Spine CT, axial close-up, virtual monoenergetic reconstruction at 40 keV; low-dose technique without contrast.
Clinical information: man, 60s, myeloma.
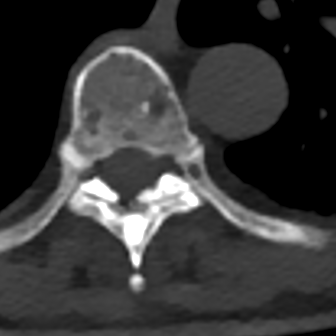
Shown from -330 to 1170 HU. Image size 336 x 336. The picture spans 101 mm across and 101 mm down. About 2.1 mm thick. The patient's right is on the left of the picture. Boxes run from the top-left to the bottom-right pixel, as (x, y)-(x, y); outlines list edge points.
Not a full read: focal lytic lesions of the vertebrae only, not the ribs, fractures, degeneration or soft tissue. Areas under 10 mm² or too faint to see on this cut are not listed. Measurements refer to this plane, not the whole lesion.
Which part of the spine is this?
The slice lies in the thoracic spine.
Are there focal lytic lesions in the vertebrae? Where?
Osteolytic lesion, 7 by 5 mm, at (150, 94)-(167, 117).